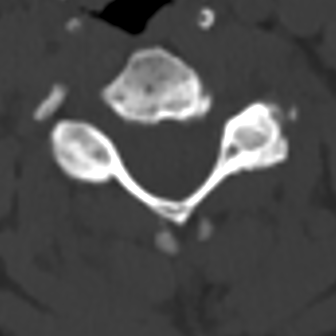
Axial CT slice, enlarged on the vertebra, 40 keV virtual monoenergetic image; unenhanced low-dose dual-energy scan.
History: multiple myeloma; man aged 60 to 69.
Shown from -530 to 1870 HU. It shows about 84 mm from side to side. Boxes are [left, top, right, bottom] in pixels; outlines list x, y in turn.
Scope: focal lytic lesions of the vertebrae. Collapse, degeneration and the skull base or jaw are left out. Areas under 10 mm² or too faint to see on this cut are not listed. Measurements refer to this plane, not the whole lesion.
Region: cervical spine.
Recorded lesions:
No focal lytic lesion is marked on this image.